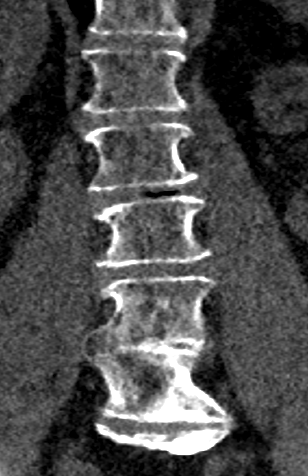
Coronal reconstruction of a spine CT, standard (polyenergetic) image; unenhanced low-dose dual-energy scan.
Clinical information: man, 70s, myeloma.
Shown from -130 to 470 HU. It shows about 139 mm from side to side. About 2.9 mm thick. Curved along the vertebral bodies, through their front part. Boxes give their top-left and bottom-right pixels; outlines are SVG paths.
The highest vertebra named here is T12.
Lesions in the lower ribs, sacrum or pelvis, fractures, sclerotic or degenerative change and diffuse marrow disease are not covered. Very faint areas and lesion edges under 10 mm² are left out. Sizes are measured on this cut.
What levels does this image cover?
Levels shown: T12 to L5.
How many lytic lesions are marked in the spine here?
Nine lytic lesions.
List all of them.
- 10 x 7 mm lytic lesion, at x1=106 y1=54 x2=124 y2=71.
- 6 x 4 mm lytic lesion, at x1=157 y1=56 x2=166 y2=69.
- 13 x 5 mm lytic lesion, at x1=103 y1=132 x2=115 y2=160.
- 7 x 4 mm lytic lesion, at x1=154 y1=152 x2=164 y2=166.
- 6 x 3 mm lytic lesion, at x1=168 y1=232 x2=180 y2=238.
- 6 x 3 mm lytic lesion, at x1=114 y1=313 x2=121 y2=324.
- 21 x 13 mm lytic lesion, outline M144 282L151 284L156 292L159 284H164L173 295H154L152 297L154 303L151 311H148L144 306L147 298L144 289L142 287H127L129 283L140 284Z.
- 8 x 7 mm lytic lesion, at x1=149 y1=323 x2=165 y2=338.
- 17 x 12 mm lytic lesion, in 2 parts (size of the first), outline M143 366L157 367L156 374L161 381L160 388L145 401L140 399L143 390L133 382V377L138 371L136 368Z and x1=118 y1=356 x2=134 y2=369.